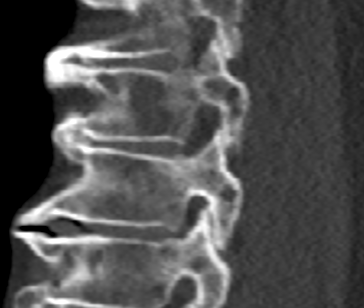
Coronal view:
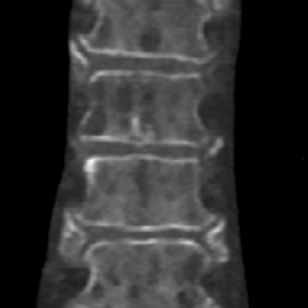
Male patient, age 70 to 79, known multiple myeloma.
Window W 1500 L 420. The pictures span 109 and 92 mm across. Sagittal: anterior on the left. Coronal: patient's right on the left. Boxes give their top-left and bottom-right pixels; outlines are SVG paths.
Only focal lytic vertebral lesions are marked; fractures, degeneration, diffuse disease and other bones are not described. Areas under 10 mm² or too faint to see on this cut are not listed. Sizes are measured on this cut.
Spine CT, one level in sagittal and coronal reformats, standard (polyenergetic) image; non-contrast, dual-layer spectral CT.
The pictures show the thoracic spine.
Centered on T7. Neighbors in view: T6, T8 and T9.
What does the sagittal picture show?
Focal lytic lesion, 5 by 4 mm, at x1=100 y1=75 x2=115 y2=87. Focal lytic lesion, 20 by 12 mm, at x1=129 y1=76 x2=176 y2=135.
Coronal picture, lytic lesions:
Focal lytic lesion, 8 by 4 mm, at x1=97 y1=18 x2=111 y2=45. Focal lytic lesion, 8 by 6 mm, at x1=139 y1=26 x2=161 y2=51. Focal lytic lesion, 12 by 5 mm, in 5 parts (size of the first), x1=116 y1=86 x2=132 y2=127, x1=82 y1=104 x2=105 y2=135, x1=88 y1=80 x2=107 y2=99, x1=142 y1=86 x2=154 y2=105 and x1=142 y1=110 x2=153 y2=121. 11 by 4 mm focal lytic lesion, at x1=136 y1=166 x2=148 y2=203. 4 by 3 mm focal lytic lesion, at x1=92 y1=284 x2=102 y2=297. Focal lytic lesion, 11 by 7 mm, at x1=175 y1=254 x2=200 y2=285. Partly shown focal lytic lesion, at x1=178 y1=291 x2=191 y2=307.